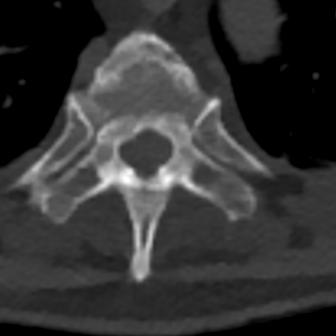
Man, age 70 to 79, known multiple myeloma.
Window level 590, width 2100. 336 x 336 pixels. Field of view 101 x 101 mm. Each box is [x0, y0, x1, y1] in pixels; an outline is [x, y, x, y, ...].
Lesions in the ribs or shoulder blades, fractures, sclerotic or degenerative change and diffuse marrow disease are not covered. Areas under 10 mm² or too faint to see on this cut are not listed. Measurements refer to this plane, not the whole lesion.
Spine CT, axial close-up, virtual monoenergetic reconstruction at 40 keV; non-contrast, dual-layer spectral CT.
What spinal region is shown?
Thoracic spine.
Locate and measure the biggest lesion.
No lytic lesion is recorded on this cut.